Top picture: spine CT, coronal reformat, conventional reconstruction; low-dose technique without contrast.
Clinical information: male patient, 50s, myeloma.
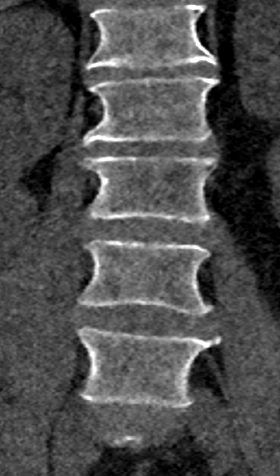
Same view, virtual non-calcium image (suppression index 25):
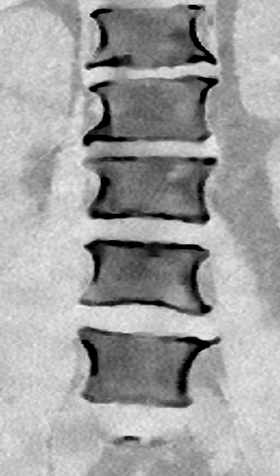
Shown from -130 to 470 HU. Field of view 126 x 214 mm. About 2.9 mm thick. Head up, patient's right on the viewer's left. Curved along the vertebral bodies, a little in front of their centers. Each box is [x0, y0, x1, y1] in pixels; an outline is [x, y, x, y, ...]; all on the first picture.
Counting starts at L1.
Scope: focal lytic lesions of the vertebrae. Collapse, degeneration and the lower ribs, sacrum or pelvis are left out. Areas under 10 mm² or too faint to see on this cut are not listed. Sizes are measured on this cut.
Vertebrae in view: L1 to L5.
Vertebrae:
L1: [86, 5, 217, 68]
L2: [84, 77, 217, 143]
L3: [83, 157, 215, 222]
L4: [79, 240, 210, 313]
L5: [77, 327, 219, 407]
Findings:
Focal osteolytic lesion, 12 x 6 mm, at [166, 165, 189, 180].
Summary: one focal osteolytic lesion.